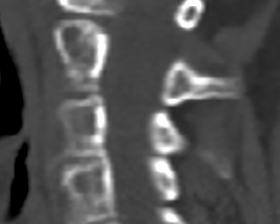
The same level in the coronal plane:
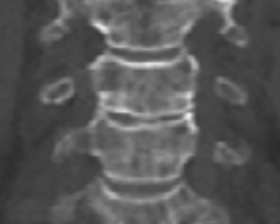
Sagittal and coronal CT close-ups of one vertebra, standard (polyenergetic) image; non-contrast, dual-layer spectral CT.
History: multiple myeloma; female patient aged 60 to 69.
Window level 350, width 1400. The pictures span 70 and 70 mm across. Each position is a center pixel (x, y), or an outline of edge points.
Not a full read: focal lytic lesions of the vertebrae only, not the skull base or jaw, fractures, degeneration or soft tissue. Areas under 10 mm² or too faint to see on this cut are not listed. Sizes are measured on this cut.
The pictures show the cervical spine.
Centered on C3. Also in view: C1, C2, C4 and C5.
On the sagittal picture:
Osteolytic lesion, 8 x 4 mm, at center (71, 41).
Osteolytic lesion, 8 x 6 mm, at center (83, 120).
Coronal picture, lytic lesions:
Osteolytic lesion, 8 x 4 mm, at center (109, 76).
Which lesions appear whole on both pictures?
The lesion at center (83, 120) (sagittal) is the one at center (109, 76) (coronal): 6 mm front to back, 5 mm side to side, 7 mm tall.